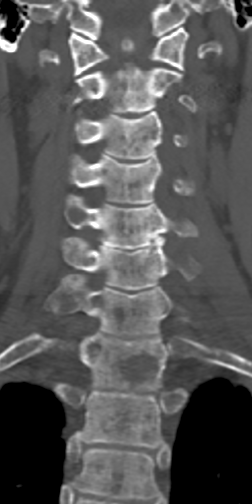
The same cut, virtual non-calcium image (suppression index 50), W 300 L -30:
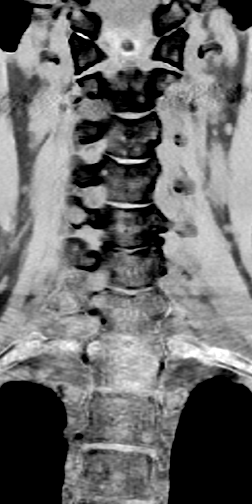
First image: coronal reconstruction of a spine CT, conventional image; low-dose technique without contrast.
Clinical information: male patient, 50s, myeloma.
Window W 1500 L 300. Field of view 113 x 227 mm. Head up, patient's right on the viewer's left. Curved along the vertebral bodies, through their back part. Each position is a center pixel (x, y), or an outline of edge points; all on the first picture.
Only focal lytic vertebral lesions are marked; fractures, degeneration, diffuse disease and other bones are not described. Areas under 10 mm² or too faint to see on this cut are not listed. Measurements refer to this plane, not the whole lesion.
Levels shown: C1 to T3.
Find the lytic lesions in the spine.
- Lytic lesion, 9 by 6 mm, at center (77, 214).
- Lytic lesion, 9 by 7 mm, at center (66, 302).
- Lytic lesion, 6 by 4 mm, at center (98, 299).
- Lytic lesion, 5 by 4 mm, at center (94, 347).
- Lytic lesion, 16 by 12 mm, at center (140, 368).
- Lytic lesion, 5 by 4 mm, at center (117, 487).